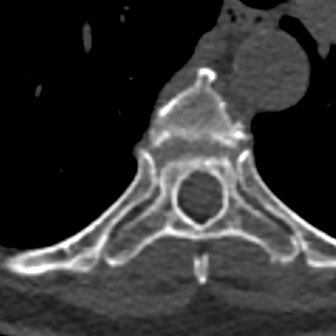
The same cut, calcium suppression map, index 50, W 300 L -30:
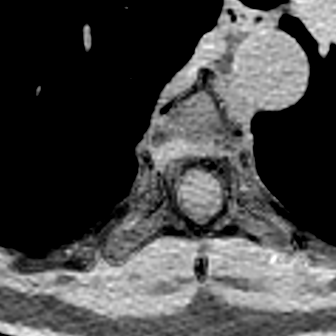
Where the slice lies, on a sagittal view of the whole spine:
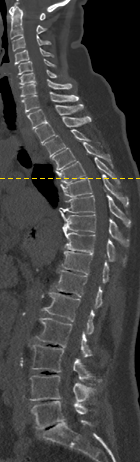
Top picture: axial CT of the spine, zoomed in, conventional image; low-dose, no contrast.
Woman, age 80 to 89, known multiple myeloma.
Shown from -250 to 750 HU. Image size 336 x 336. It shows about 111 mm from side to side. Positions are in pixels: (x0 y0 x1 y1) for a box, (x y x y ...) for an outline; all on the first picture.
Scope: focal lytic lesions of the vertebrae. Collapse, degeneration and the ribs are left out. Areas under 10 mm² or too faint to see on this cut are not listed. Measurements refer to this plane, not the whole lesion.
The slice cuts parts of T6 and T7.
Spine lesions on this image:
No lytic lesion was outlined on this cut.